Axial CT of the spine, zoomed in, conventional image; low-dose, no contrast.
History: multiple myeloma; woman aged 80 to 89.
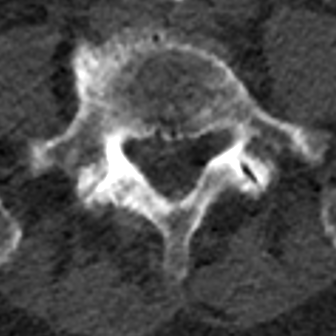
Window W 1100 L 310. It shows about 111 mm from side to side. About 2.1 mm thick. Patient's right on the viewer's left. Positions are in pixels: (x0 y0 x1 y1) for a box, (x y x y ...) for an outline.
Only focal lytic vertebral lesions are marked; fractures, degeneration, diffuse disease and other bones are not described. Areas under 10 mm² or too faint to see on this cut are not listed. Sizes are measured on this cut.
Lumbar spine.
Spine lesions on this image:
No lytic lesion is recorded on this cut.